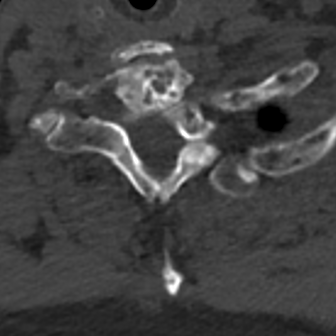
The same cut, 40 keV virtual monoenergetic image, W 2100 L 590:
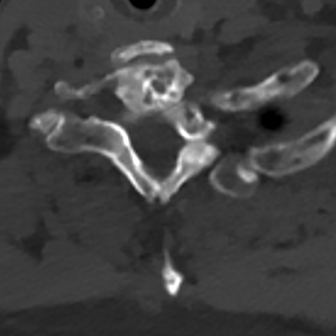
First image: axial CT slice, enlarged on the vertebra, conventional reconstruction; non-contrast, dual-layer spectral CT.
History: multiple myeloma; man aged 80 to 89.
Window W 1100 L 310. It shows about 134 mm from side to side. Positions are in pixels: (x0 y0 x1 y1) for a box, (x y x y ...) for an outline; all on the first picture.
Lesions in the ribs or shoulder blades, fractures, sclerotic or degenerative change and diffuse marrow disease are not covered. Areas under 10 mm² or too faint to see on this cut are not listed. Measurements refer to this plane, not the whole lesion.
Region: cervical and thoracic spine.
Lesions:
0.6 x 0.4 cm lytic lesion, at (104 78 117 91). 0.5 x 0.3 cm lytic lesion, in 2 parts (size of the first), (153 81 164 91) and (157 71 171 76).
In all, two lytic lesions on this image.